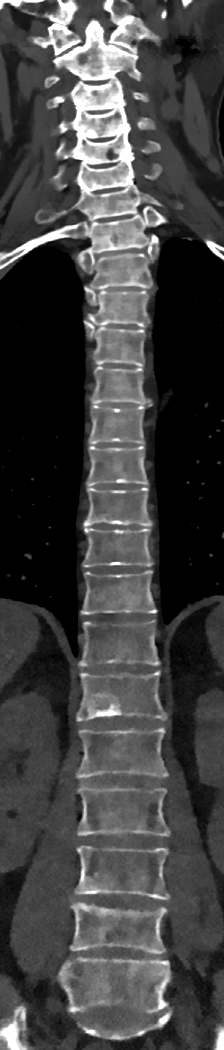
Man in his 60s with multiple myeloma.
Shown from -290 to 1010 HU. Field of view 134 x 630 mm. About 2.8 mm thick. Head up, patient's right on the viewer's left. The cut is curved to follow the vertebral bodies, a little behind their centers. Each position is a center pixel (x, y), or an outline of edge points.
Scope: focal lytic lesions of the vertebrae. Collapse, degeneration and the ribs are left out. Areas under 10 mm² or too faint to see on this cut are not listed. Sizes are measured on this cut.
Coronal reconstruction of a spine CT, monoenergetic 40 keV image; low-dose, no contrast.
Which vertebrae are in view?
The image shows C1 to L5.
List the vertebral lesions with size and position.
- Focal osteolytic lesion, 1.5 x 0.6 cm, at center (88, 54).
- Focal osteolytic lesion, 0.4 x 0.3 cm, at center (116, 116).
- Focal osteolytic lesion, 0.7 x 0.6 cm, at center (111, 153).
- Focal osteolytic lesion, 0.5 x 0.3 cm, at center (132, 194).
- Focal osteolytic lesion, 0.8 x 0.4 cm, at center (96, 500).
- Focal osteolytic lesion, 0.6 x 0.4 cm, at center (94, 583).
- Focal osteolytic lesion, 0.6 x 0.4 cm, at center (93, 749).
- Focal osteolytic lesion, 1.5 x 0.8 cm, at center (93, 818).
- Focal osteolytic lesion, 1.7 x 0.6 cm, at center (152, 815).
- Focal osteolytic lesion, 1.4 x 0.6 cm, at center (92, 864).
- Focal osteolytic lesion, 1.6 x 0.6 cm, at center (153, 871).
- Focal osteolytic lesion, 1.3 x 0.5 cm, at center (116, 935).
- Focal osteolytic lesion, 0.6 x 0.4 cm, at center (77, 971).